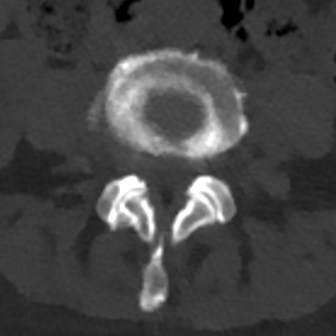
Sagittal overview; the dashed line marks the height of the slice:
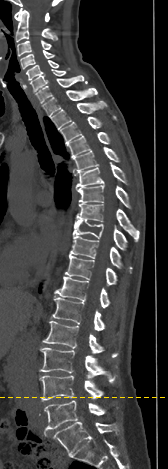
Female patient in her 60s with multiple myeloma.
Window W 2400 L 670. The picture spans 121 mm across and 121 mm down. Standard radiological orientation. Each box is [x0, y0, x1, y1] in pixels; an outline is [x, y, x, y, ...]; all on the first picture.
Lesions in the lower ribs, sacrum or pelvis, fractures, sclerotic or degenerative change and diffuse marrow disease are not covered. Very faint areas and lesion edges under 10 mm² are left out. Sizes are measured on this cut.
First image: axial CT slice, enlarged on the vertebra, monoenergetic 40 keV image; non-contrast, dual-layer spectral CT.
The slice cuts parts of L4 and L5.
The vertebra's cross-section is at [108, 49, 247, 311].
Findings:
No focal lytic lesion is marked on this image.